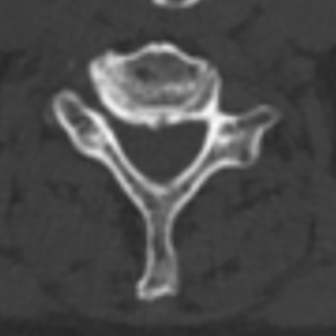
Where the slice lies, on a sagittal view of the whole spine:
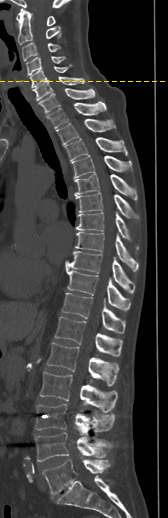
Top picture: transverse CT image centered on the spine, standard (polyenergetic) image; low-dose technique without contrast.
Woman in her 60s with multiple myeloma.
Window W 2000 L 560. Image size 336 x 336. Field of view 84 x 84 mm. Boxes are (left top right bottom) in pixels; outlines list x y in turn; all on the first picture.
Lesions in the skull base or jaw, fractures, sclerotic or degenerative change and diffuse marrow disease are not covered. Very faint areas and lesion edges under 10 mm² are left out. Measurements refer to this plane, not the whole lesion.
Levels in the slice: C5 and C6.
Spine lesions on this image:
No lytic lesion was outlined on this cut.